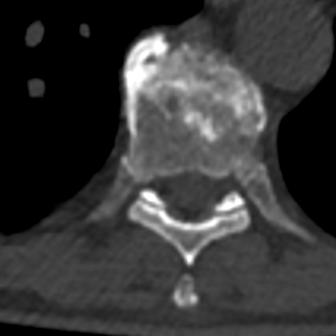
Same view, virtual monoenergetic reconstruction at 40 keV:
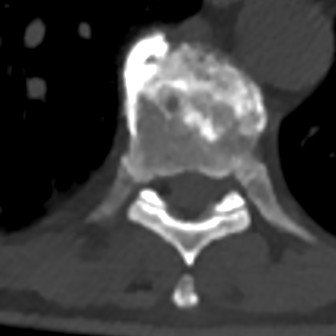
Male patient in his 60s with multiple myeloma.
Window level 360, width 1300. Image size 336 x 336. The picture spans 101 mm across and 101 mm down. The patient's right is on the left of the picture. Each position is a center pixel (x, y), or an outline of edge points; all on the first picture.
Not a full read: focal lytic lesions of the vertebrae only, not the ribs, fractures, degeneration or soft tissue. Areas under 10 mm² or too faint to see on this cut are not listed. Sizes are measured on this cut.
First image: spine CT, axial close-up, conventional reconstruction; low-dose, no contrast.
Region: thoracic spine.
The slice cuts parts of T8, T9 and T10.
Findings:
No focal lytic lesion is marked on this image.